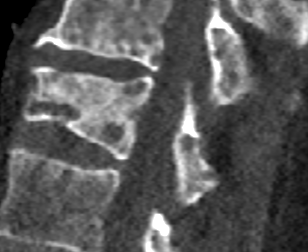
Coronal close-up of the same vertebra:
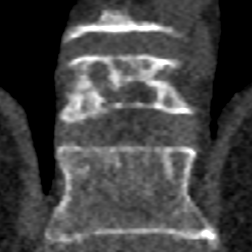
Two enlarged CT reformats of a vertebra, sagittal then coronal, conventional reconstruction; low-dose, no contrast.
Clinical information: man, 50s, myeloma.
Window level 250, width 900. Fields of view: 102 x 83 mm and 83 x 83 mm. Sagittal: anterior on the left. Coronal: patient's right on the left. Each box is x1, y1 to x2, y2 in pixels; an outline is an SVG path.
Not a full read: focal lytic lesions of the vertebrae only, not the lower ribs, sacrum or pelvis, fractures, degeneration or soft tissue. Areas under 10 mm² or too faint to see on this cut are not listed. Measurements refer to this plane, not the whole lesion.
Thoracic and lumbar spine.
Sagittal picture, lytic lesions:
Osteolytic lesion, 0.5 x 0.3 cm, at x1=152 y1=54 x2=165 y2=62.
Osteolytic lesion, 1.6 x 0.5 cm, outline M34 101L68 105L76 114L73 118H67L64 115H54L49 111L32 113L29 108Z.
Osteolytic lesion, 0.7 x 0.6 cm, outline M111 123L121 128V137L112 143L104 138V127Z.
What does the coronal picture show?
Osteolytic lesion, 2.4 x 1.3 cm, outline M93 63H103L106 66V84L110 88L117 90L138 81L149 89L153 98L149 102L135 100L114 102L106 106L101 89L90 80L87 74Z.
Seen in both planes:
The lesion at x1=29 y1=101 x2=76 y2=118 (sagittal) is the one at x1=87 y1=63 x2=153 y2=107 (coronal): 16 mm front to back, 22 mm side to side, 15 mm tall.